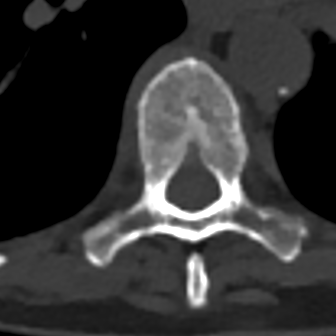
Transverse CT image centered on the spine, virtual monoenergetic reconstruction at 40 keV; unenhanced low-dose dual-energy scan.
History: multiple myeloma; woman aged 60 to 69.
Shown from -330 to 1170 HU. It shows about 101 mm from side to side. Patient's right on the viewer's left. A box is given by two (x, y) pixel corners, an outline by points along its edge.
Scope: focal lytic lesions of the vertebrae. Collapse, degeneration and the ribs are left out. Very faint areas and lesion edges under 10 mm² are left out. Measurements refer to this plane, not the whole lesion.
Thoracic spine.
Levels in the slice: T8 and T9.
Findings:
No lytic lesion was outlined on this cut.